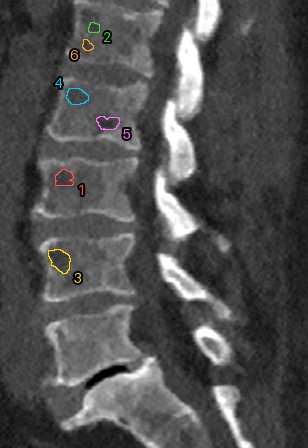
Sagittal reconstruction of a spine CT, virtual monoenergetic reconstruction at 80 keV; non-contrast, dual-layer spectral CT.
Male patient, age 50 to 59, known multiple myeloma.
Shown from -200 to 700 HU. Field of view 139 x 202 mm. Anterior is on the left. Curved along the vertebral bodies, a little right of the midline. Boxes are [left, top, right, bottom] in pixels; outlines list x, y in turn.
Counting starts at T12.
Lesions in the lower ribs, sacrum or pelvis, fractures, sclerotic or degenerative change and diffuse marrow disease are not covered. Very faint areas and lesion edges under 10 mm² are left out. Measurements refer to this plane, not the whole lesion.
Vertebrae in view: T12 to L5.
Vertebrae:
T12: [155, 0, 220, 38]
L1: [67, 0, 202, 116]
L2: [47, 77, 194, 182]
L3: [33, 158, 228, 250]
L4: [38, 234, 230, 318]
L5: [45, 305, 230, 386]
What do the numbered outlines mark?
1. Lytic lesion, 8 x 7 mm, at [56, 170, 72, 184].
2. Lytic lesion, 5 x 4 mm, at [89, 23, 98, 31].
3. Lytic lesion, 12 x 8 mm, at [49, 250, 69, 272].
4. Lytic lesion, 9 x 7 mm, at [67, 89, 87, 103].
5. Lytic lesion, 10 x 5 mm, at [97, 117, 118, 128].
6. Lytic lesion, 5 x 3 mm, at [83, 40, 92, 49].